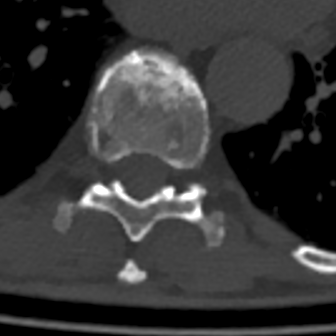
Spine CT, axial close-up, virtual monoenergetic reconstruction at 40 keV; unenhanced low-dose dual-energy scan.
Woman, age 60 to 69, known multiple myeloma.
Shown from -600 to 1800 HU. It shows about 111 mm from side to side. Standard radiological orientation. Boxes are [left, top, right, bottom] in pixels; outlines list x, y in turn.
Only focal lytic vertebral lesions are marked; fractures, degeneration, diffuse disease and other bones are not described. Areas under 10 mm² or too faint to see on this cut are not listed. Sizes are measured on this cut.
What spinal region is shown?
Region: thoracic spine.
Levels in the slice: T8 and T9.
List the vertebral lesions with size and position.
6 x 4 mm osteolytic lesion, at [98, 131, 109, 150].